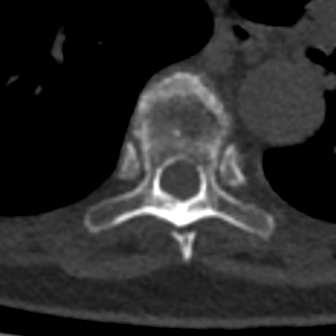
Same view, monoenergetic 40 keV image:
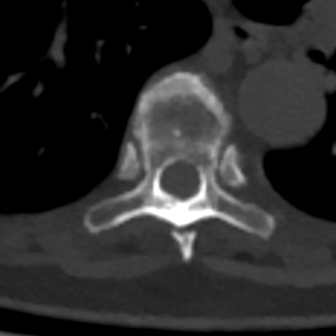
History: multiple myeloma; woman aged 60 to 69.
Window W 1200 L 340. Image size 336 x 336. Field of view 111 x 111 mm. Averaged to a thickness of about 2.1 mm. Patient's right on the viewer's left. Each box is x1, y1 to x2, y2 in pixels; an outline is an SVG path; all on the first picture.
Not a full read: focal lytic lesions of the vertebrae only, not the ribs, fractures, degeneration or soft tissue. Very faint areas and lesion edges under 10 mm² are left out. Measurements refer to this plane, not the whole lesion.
First image: axial CT slice, enlarged on the vertebra, standard (polyenergetic) image; non-contrast, dual-layer spectral CT.
The slice lies in the thoracic spine.
The vertebra's cross-section is at x1=84 y1=122 x2=273 y2=237.
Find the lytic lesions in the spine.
No lytic lesion is recorded on this cut.